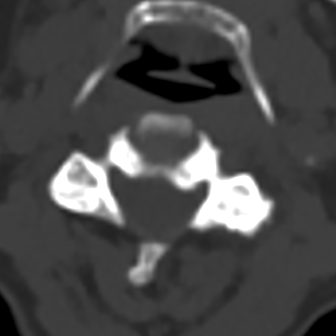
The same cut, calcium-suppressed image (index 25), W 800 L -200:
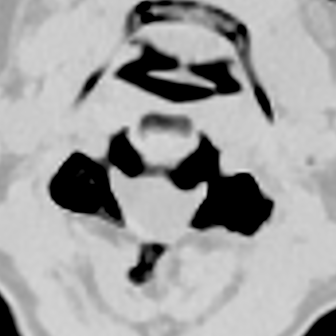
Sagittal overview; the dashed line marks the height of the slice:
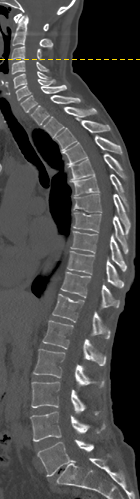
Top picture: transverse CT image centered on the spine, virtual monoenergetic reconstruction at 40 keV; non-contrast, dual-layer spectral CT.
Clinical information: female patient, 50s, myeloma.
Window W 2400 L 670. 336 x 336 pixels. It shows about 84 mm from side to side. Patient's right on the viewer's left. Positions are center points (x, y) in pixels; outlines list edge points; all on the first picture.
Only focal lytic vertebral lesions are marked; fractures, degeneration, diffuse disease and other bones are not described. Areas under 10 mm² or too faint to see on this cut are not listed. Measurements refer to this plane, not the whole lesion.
Levels in the slice: C3 and C4.
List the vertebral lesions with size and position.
No focal lytic lesion is marked on this image.